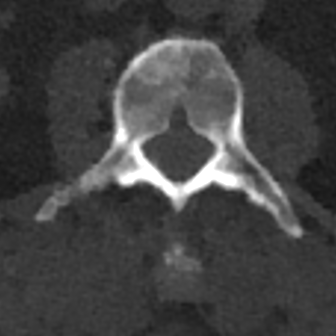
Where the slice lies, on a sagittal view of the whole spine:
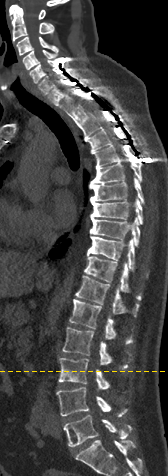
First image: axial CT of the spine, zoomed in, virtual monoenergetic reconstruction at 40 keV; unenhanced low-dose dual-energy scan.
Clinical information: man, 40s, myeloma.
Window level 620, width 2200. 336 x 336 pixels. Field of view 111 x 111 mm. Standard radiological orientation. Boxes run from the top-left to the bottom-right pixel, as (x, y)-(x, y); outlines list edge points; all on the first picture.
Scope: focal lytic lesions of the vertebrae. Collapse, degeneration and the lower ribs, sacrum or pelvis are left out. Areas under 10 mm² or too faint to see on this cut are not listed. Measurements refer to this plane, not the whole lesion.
Level: L3.
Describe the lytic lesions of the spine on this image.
No lytic lesion was outlined on this cut.